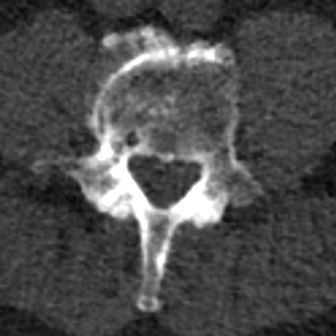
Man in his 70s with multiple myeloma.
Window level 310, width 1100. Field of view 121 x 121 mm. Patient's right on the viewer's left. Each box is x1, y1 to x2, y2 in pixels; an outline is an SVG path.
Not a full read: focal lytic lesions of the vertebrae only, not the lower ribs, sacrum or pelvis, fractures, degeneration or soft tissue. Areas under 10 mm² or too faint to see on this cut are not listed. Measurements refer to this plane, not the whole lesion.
Spine CT, axial close-up, conventional reconstruction; unenhanced low-dose dual-energy scan.
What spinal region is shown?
The slice lies in the lumbar spine.
The vertebra's cross-section is at x1=34 y1=27 x2=260 y2=311.
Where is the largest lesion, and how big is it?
1.8 x 0.7 cm focal lytic lesion, at x1=131 y1=71 x2=178 y2=90.
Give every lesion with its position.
- 1.8 x 0.7 cm focal lytic lesion, at x1=131 y1=71 x2=178 y2=90.
- 1.0 x 0.8 cm focal lytic lesion, at x1=152 y1=130 x2=175 y2=151.